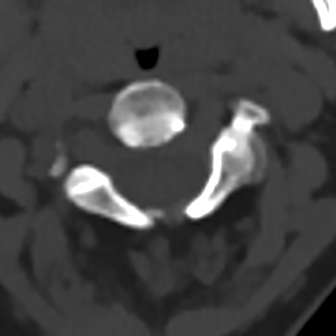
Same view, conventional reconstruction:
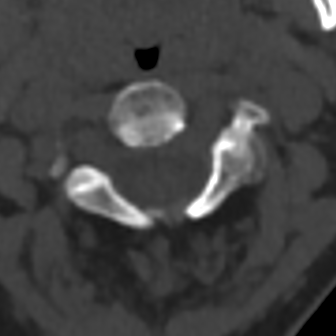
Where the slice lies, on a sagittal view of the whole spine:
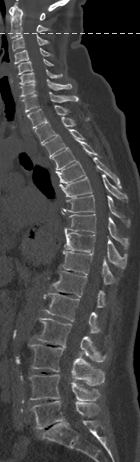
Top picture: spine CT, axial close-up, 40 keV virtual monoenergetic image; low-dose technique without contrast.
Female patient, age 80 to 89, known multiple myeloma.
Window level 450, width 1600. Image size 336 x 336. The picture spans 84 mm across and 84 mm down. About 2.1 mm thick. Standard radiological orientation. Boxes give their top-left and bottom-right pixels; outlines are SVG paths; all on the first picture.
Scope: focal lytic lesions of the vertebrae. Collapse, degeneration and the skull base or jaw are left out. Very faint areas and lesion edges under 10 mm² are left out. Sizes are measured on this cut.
The slice cuts parts of C2 and C3.
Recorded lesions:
No lytic lesion is recorded on this cut.